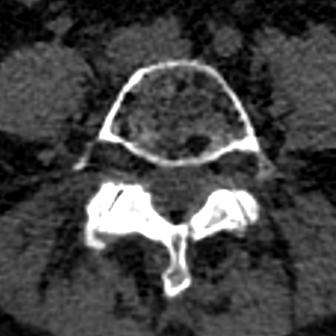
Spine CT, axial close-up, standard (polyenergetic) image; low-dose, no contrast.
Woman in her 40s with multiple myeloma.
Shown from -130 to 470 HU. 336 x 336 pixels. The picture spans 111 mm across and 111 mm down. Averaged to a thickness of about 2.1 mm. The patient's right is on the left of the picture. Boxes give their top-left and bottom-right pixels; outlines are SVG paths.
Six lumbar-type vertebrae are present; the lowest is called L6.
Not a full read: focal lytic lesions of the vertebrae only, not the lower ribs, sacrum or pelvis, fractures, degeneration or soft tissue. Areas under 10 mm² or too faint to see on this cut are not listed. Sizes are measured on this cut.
Region: lumbar spine.
Levels in the slice: L5 and L6.
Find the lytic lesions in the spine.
Osteolytic lesion, 1.5 x 0.6 cm, outline M128 92L135 97L136 105L129 108L130 111L125 117L130 132L123 136L120 134V120L117 114L126 110L123 99Z; attenuation near -70 HU. 0.4 x 0.3 cm osteolytic lesion, at x1=176 y1=80 x2=186 y2=91. 0.9 x 0.6 cm osteolytic lesion, at x1=185 y1=135 x2=210 y2=155. Osteolytic lesion, 0.6 x 0.5 cm, at x1=191 y1=71 x2=208 y2=88. 0.7 x 0.4 cm osteolytic lesion, at x1=224 y1=110 x2=239 y2=127.
Total: five osteolytic lesions. The largest measures 1.5 x 0.6 cm.